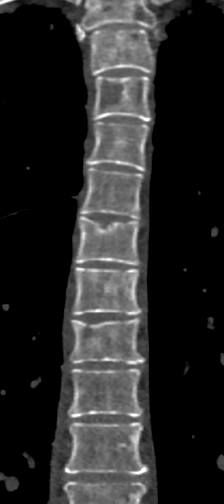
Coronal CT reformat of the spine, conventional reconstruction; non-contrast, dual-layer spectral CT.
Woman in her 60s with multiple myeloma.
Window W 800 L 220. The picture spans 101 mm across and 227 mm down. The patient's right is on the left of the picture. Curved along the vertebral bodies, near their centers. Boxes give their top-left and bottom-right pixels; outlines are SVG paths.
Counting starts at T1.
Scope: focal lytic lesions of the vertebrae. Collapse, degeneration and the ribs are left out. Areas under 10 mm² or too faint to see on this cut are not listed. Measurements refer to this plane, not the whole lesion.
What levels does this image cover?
Vertebrae in view: T1 to T11.
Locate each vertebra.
T1: x1=83 y1=0 x2=155 y2=29; T2: x1=90 y1=30 x2=154 y2=73; T3: x1=93 y1=77 x2=150 y2=121; T4: x1=87 y1=122 x2=148 y2=169; T5: x1=81 y1=168 x2=142 y2=217; T6: x1=76 y1=218 x2=138 y2=264; T7: x1=72 y1=268 x2=140 y2=314; T8: x1=70 y1=319 x2=142 y2=364; T9: x1=68 y1=369 x2=142 y2=416; T10: x1=63 y1=423 x2=147 y2=473; T11: x1=63 y1=482 x2=145 y2=503
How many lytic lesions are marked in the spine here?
Four osteolytic lesions.
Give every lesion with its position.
- 0.6 x 0.5 cm osteolytic lesion, at x1=135 y1=8 x2=145 y2=20.
- 1.4 x 0.9 cm osteolytic lesion, at x1=100 y1=82 x2=121 y2=108.
- 1.0 x 0.3 cm osteolytic lesion, at x1=135 y1=82 x2=142 y2=103.
- 0.6 x 0.4 cm osteolytic lesion, at x1=83 y1=328 x2=92 y2=338.